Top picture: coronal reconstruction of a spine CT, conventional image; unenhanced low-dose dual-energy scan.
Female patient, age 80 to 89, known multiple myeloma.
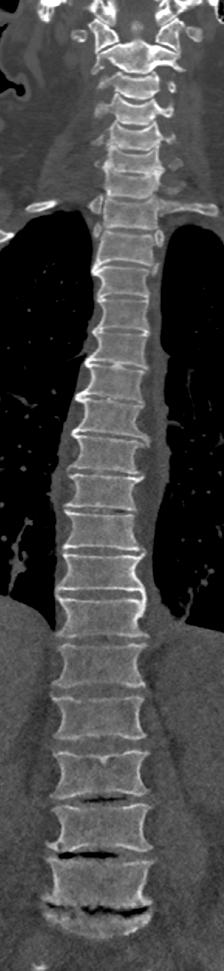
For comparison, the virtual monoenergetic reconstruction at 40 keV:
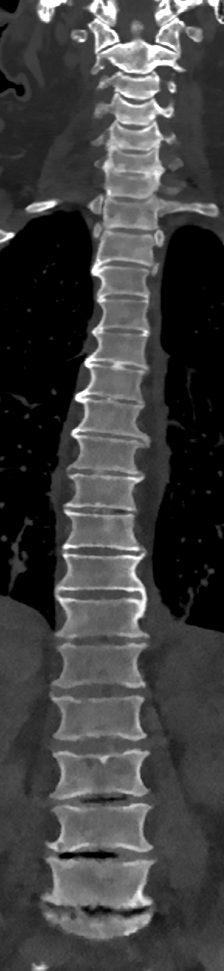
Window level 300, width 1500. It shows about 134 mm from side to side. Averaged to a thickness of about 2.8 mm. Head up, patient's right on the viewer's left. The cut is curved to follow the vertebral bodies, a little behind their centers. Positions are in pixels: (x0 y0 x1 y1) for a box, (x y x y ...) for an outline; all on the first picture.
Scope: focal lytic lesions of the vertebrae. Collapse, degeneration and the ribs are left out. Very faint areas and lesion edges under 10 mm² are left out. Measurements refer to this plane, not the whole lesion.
The image shows C1 to L5.
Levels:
C1: (71 17 201 51); C2: (91 23 184 73); C3: (98 72 175 98); C4: (95 93 173 124); C5: (91 121 175 150); C6: (94 146 182 174); C7: (103 169 184 198); T1: (103 197 158 229); T2: (95 231 153 265); T3: (97 266 149 297); T4: (96 298 149 332); T5: (87 330 147 367); T6: (75 361 144 401); T7: (72 398 146 438); T8: (71 435 142 473); T9: (66 474 141 509); T10: (63 511 139 550); T11: (57 553 146 598); T12: (57 597 147 637); L1: (52 643 145 687); L2: (52 696 145 739); L3: (51 750 147 798); L4: (47 803 152 850); L5: (45 857 153 907)
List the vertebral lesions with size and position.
- Focal lytic lesion, 6 mm, at (85 758 91 767).